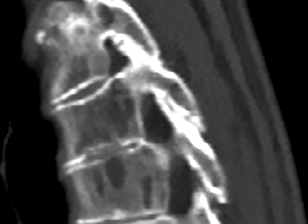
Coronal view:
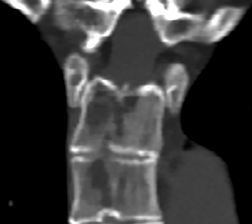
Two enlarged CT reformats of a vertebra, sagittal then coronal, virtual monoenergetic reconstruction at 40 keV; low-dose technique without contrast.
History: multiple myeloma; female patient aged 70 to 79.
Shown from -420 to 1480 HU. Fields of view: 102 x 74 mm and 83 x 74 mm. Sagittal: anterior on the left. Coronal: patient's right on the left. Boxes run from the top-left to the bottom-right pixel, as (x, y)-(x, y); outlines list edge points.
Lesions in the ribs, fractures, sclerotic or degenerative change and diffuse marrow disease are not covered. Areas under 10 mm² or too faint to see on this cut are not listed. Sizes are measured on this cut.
Thoracic spine.
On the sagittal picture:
- 12 by 7 mm focal osteolytic lesion, at (63, 58)-(87, 89).
- 12 by 5 mm focal osteolytic lesion, outline (93, 129) (109, 134) (110, 139) (94, 137) (91, 143) (77, 147) (82, 135).
- 17 by 9 mm focal osteolytic lesion, at (106, 82)-(132, 133).
- 11 by 6 mm focal osteolytic lesion, in 2 parts (size of the first), (106, 156)-(125, 188) and (93, 171)-(102, 194).
- 10 by 4 mm focal osteolytic lesion, at (141, 176)-(152, 206).
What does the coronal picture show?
- 18 by 13 mm focal osteolytic lesion, outline (99, 84) (104, 91) (108, 91) (122, 105) (127, 106) (128, 111) (121, 115) (120, 135) (117, 135) (117, 127) (112, 117) (95, 128) (87, 122) (87, 113).
- 16 by 7 mm focal osteolytic lesion, in 2 parts (size of the first), (87, 158)-(111, 206) and (119, 178)-(126, 198).
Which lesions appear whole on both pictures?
Sagittal (106, 82)-(132, 133) matches coronal (87, 84)-(128, 135); AP 9 mm, transverse 14 mm, craniocaudal 17 mm.